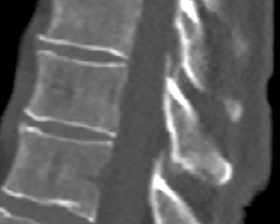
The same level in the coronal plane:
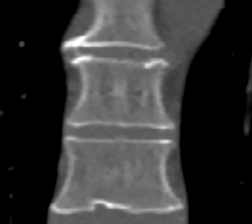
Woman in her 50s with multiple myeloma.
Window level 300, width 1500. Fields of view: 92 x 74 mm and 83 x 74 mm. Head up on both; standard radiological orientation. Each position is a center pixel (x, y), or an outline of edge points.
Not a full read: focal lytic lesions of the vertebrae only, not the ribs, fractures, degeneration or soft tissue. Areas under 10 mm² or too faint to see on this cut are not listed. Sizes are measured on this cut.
Two enlarged CT reformats of a vertebra, sagittal then coronal, standard (polyenergetic) image; non-contrast, dual-layer spectral CT.
The pictures show the thoracic spine.
The pictures are centered on T10. Also in view: T9, T11 and T12.
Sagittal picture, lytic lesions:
- 1.1 x 0.9 cm lytic lesion, outline (58, 67) (64, 70) (63, 77) (71, 81) (74, 92) (70, 98) (64, 98) (63, 93) (56, 88) (52, 88) (50, 92) (46, 91).
- 1.0 x 0.3 cm lytic lesion, at center (53, 169).
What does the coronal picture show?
0.9 x 0.5 cm lytic lesion, in 2 parts (size of the first), center (134, 97) and center (104, 82).
0.5 x 0.4 cm lytic lesion, at center (79, 173).